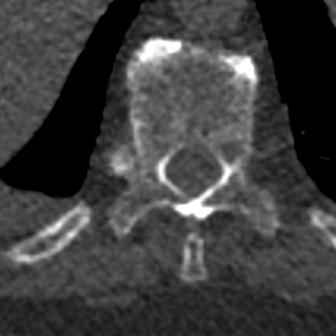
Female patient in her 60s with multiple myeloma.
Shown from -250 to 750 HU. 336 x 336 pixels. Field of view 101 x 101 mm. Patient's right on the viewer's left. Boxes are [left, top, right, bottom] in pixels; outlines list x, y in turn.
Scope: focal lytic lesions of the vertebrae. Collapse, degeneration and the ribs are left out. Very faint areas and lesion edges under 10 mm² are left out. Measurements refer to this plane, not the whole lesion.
Transverse CT image centered on the spine, standard (polyenergetic) image; low-dose, no contrast.
Region: thoracic spine.
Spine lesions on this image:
1.5 x 1.0 cm lytic lesion, seen as 2 separate areas, of which the first was measured, [167, 62, 215, 99] and [141, 81, 163, 96]. 0.7 x 0.6 cm lytic lesion, at [222, 141, 243, 159].
Summary: two lytic lesions. Largest: 1.5 x 1.0 cm.